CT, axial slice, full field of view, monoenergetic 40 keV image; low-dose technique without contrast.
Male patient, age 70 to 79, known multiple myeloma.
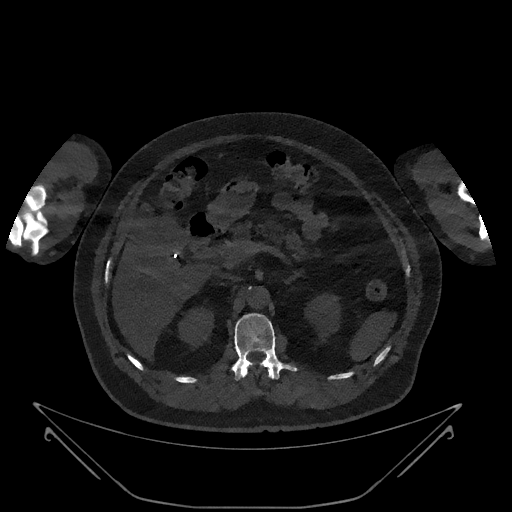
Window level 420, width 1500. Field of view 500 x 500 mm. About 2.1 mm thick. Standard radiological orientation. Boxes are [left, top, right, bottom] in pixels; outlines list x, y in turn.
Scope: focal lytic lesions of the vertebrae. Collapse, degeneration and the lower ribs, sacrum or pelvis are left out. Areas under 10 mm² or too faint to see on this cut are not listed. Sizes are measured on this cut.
Lumbar spine.
Vertebra: [232, 314, 296, 379].
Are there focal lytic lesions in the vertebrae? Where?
No lytic lesion is recorded on this cut.